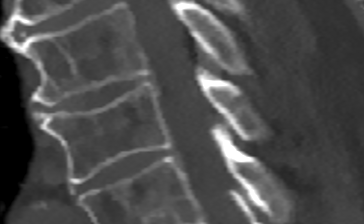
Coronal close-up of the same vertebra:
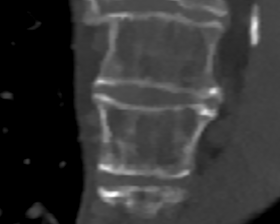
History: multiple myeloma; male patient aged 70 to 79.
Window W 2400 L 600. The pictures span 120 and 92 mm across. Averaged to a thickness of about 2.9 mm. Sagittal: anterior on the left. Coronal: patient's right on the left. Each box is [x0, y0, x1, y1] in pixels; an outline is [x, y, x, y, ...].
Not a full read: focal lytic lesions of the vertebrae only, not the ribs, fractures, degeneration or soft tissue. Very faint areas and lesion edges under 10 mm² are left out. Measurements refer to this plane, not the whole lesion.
Spine CT, one level in sagittal and coronal reformats, 40 keV virtual monoenergetic image; low-dose technique without contrast.
The pictures show the thoracic spine.
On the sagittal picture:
| Label | Size on this cut | Position |
|---|---|---|
| osteolytic lesion | partly visible | [23, 0, 42, 14] |
| osteolytic lesion | 13 x 8 mm | [44, 42, 69, 79] |
| osteolytic lesion | 8 x 4 mm | [100, 30, 113, 52] |
| osteolytic lesion | 28 x 16 mm | outline [127, 107, 134, 110, 135, 117, 140, 121, 132, 130, 128, 148, 113, 154, 103, 149, 99, 153, 97, 162, 87, 163, 83, 172, 77, 172, 73, 165, 73, 159, 77, 154, 76, 146, 83, 144, 85, 140, 80, 136, 68, 141, 65, 134, 75, 131, 80, 119, 90, 123, 96, 137, 106, 132, 121, 133, 131, 121] |
| osteolytic lesion | partly visible | seen as 2 separate areas, [97, 192, 126, 223] and [131, 182, 146, 203] |
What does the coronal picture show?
| Label | Size on this cut | Position |
|---|---|---|
| osteolytic lesion | 17 x 5 mm | seen as 2 separate areas, of which the first was measured, [117, 25, 132, 76] and [139, 57, 152, 76] |
| osteolytic lesion | 19 x 13 mm | seen as 2 separate areas, of which the first was measured, [136, 117, 176, 165] and [109, 108, 125, 156] |